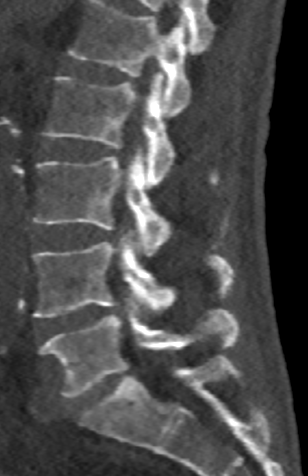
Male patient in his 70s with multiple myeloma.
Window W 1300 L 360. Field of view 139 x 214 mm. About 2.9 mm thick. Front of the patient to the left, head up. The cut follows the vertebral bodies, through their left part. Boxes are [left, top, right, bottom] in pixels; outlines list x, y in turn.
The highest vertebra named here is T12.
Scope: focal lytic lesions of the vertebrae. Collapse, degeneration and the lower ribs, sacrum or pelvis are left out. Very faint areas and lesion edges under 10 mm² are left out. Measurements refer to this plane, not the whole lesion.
Sagittal reconstruction of a spine CT, conventional reconstruction; non-contrast, dual-layer spectral CT.
The image shows T12 to L5.
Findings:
11 by 7 mm osteolytic lesion, at [98, 32, 121, 46].
Total: one osteolytic lesion.